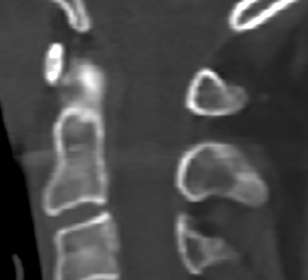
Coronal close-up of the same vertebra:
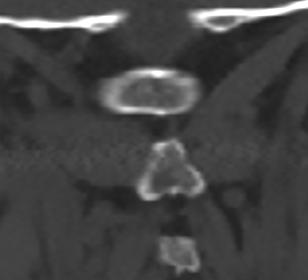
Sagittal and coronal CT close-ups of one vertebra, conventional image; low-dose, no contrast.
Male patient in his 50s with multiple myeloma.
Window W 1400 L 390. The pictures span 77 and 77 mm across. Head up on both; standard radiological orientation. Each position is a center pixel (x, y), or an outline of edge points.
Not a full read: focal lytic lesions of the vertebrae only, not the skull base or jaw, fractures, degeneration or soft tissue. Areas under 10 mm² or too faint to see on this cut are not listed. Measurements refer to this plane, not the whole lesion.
Cervical spine.
Centered on C2. Also in view: C1 and C3.
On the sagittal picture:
7 by 5 mm focal lytic lesion, at center (219, 177).
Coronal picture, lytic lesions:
6 by 5 mm focal lytic lesion, at center (164, 179).
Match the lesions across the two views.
The lesion at center (219, 177) (sagittal) is the one at center (164, 179) (coronal).